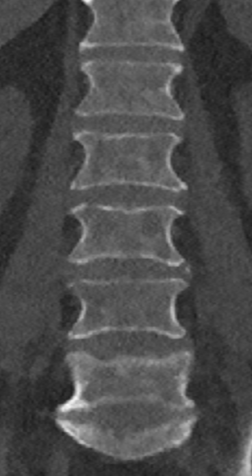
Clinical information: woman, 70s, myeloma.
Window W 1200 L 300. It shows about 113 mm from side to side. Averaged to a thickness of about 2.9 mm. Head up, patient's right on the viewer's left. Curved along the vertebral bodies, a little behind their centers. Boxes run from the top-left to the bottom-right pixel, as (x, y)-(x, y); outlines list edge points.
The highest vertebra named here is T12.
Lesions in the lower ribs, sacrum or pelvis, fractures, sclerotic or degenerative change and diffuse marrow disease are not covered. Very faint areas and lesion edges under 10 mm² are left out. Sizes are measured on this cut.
Coronal CT reformat of the spine, virtual monoenergetic reconstruction at 80 keV; non-contrast, dual-layer spectral CT.
Vertebrae in view: T12 to L5.
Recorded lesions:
Osteolytic lesion, 0.7 x 0.4 cm, at (92, 161)-(101, 176). Osteolytic lesion, 1.0 x 0.4 cm, at (142, 223)-(163, 232). 0.5 x 0.5 cm osteolytic lesion, at (162, 391)-(172, 401).
Summary: three osteolytic lesions. Largest: 1.0 x 0.4 cm.